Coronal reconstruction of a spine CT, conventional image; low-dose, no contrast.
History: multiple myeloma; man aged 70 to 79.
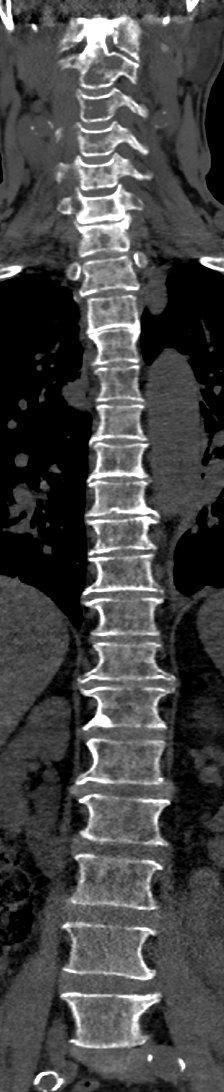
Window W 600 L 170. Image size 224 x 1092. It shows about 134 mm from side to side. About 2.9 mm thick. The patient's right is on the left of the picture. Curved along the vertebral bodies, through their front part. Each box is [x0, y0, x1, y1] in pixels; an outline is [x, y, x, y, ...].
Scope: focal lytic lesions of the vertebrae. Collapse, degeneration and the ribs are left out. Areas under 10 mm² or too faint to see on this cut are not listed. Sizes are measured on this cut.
Levels shown: C1 to L5.
Vertebrae:
C1: [61, 17, 138, 58]
C2: [61, 25, 138, 87]
C3: [76, 89, 147, 122]
C4: [56, 122, 148, 156]
C5: [55, 154, 149, 189]
C6: [57, 185, 143, 222]
C7: [78, 216, 130, 256]
T1: [79, 256, 138, 295]
T2: [87, 295, 140, 332]
T3: [90, 329, 138, 363]
T4: [95, 366, 142, 401]
T5: [91, 405, 145, 440]
T6: [91, 442, 146, 477]
T7: [88, 481, 154, 514]
T8: [88, 517, 155, 553]
T9: [84, 555, 161, 593]
T10: [84, 598, 161, 635]
T11: [78, 643, 174, 682]
T12: [82, 687, 169, 729]
L1: [76, 738, 164, 784]
L2: [79, 794, 169, 845]
L3: [70, 854, 161, 909]
L4: [63, 923, 155, 979]
L5: [61, 993, 159, 1047]
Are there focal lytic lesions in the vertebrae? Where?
| Label | Size on this cut | Position |
|---|---|---|
| focal lytic lesion | 26 x 17 mm | outline [100, 49, 102, 49, 106, 56, 119, 57, 122, 60, 121, 67, 119, 70, 100, 68, 96, 72, 103, 75, 102, 81, 98, 84, 86, 83, 84, 78, 89, 69, 89, 66, 93, 62, 96, 64, 100, 61, 97, 55, 97, 52] |
| focal lytic lesion | 18 x 12 mm | [83, 98, 110, 118] |
| focal lytic lesion | 14 x 6 mm | in 2 parts (size of the first), [87, 132, 109, 142] and [85, 144, 109, 152] |
| focal lytic lesion | 5 x 3 mm | [104, 168, 111, 172] |
| focal lytic lesion | 8 x 6 mm | [100, 234, 109, 246] |
| focal lytic lesion | 6 x 5 mm | [101, 301, 109, 309] |
| focal lytic lesion | 13 x 11 mm | [115, 369, 134, 387] |
| focal lytic lesion | 10 x 6 mm | [123, 422, 136, 433] |
| focal lytic lesion | 17 x 9 mm | [102, 456, 129, 470] |
| focal lytic lesion | 17 x 11 mm | in 2 parts (size of the first), [118, 522, 142, 545] and [99, 525, 117, 543] |
| focal lytic lesion | 14 x 9 mm | [102, 560, 123, 575] |
| focal lytic lesion | 9 x 6 mm | [138, 662, 148, 674] |
| focal lytic lesion | 29 x 14 mm | outline [135, 689, 147, 692, 148, 698, 144, 703, 137, 703, 133, 701, 128, 702, 127, 703, 132, 707, 133, 712, 123, 710, 119, 719, 110, 717, 105, 712, 106, 709, 119, 709, 120, 705, 115, 700, 117, 697, 119, 697, 123, 691, 132, 691] |
| focal lytic lesion | 13 x 7 mm | in 2 parts (size of the first), [133, 767, 153, 778] and [135, 746, 146, 758] |
| focal lytic lesion | 11 x 6 mm | [138, 829, 155, 840] |
| focal lytic lesion | 9 x 6 mm | [86, 868, 96, 882] |